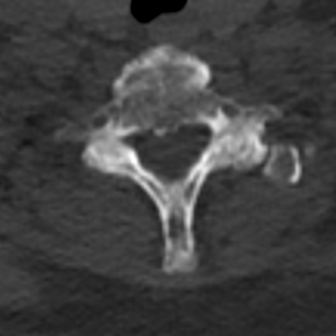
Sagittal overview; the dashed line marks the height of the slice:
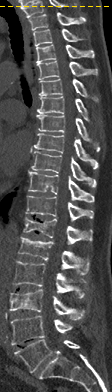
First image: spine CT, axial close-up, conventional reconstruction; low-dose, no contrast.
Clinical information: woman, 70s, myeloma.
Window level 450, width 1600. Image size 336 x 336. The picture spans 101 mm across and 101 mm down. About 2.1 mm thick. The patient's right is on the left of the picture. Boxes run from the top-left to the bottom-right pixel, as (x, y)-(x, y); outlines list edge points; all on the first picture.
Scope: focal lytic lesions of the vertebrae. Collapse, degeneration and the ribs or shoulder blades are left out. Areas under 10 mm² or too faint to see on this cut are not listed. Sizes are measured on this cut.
The slice cuts parts of C6, C7 and T1.
C7 lies at (54, 71)-(281, 271).
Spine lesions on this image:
| Finding | Size | Location |
|---|---|---|
| focal lytic lesion | 6 x 4 mm | (169, 105)-(183, 122) |